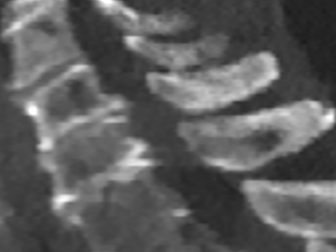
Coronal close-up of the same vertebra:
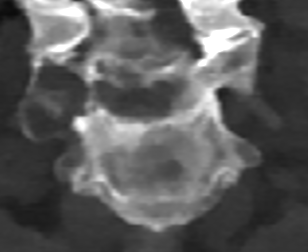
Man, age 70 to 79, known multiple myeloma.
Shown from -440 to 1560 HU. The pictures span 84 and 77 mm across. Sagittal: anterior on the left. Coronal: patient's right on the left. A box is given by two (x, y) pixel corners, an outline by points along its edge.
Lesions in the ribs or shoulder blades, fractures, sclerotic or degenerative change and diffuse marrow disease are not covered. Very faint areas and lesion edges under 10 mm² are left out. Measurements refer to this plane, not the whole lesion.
Spine CT, one level in sagittal and coronal reformats, monoenergetic 40 keV image; low-dose, no contrast.
Cervical and thoracic spine.
The pictures are centered on C6. Neighbors in view: C4, C5, C7 and T1.
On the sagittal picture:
[{"label": "osteolytic lesion", "size": "5 x 3 mm", "location": "(38, 22)-(55, 35)"},
{"label": "osteolytic lesion", "size": "10 x 6 mm", "location": "outline (73, 81) (82, 83) (87, 104) (82, 109) (58, 114) (64, 108)"},
{"label": "osteolytic lesion", "size": "5 x 4 mm", "location": "(70, 159)-(87, 177)"}]
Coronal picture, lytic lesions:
[{"label": "osteolytic lesion", "size": "21 x 9 mm", "location": "outline (98, 81) (107, 81) (115, 88) (148, 88) (157, 81) (165, 81) (178, 84) (181, 93) (171, 102) (165, 115) (123, 116) (111, 112) (97, 98)"},
{"label": "osteolytic lesion", "size": "6 x 5 mm", "location": "outline (168, 160) (176, 160) (181, 166) (181, 172) (175, 178) (168, 178) (159, 171) (160, 165)"}]
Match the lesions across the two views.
Sagittal (58, 81)-(87, 114) matches coronal (97, 81)-(181, 116); AP 7 mm, transverse 21 mm, craniocaudal 9 mm.
Sagittal (70, 159)-(87, 177) matches coronal (159, 160)-(181, 178); AP 4 mm, transverse 6 mm, craniocaudal 5 mm.